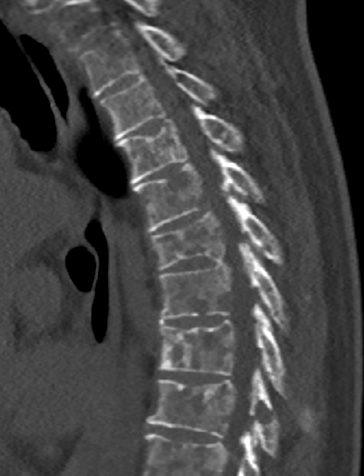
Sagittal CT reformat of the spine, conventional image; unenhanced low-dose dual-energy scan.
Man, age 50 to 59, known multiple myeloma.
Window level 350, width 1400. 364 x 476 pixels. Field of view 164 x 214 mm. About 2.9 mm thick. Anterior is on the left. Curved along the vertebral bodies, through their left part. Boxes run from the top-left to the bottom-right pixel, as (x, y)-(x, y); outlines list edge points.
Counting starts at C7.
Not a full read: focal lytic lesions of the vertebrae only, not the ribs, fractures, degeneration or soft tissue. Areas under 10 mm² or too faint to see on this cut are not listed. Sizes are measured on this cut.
Vertebrae in view: C7 to T10.
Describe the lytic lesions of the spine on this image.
| Label | Size on this cut | Position |
|---|---|---|
| osteolytic lesion | partly visible | seen as 2 separate areas, outline (94, 0) (101, 0) (98, 5) (113, 9) (112, 13) (106, 14) (108, 17) (104, 23) (112, 28) (113, 37) (127, 46) (119, 62) (130, 61) (131, 64) (121, 73) (123, 77) (111, 77) (116, 71) (107, 67) (109, 56) (102, 46) (80, 51) (82, 45) (79, 42) (70, 43) (66, 51) (84, 64) (90, 86) (87, 87) (79, 68) (53, 48) (40, 27) (31, 21) (31, 16) (59, 11) (70, 5) (89, 6) (87, 12) (95, 14) (99, 10) (91, 4) and (36, 0)-(53, 8) |
| osteolytic lesion | 11 mm | seen as 2 separate areas, of which the first was measured, (142, 147)-(157, 166) and (155, 139)-(173, 146) |
| osteolytic lesion | 11 mm | seen as 2 separate areas, of which the first was measured, (168, 174)-(191, 190) and (141, 193)-(149, 202) |
| osteolytic lesion | 5 mm | (166, 195)-(176, 204) |
| osteolytic lesion | 9 mm | (163, 235)-(180, 248) |
| osteolytic lesion | 11 mm | seen as 2 separate areas, of which the first was measured, (185, 228)-(208, 239) and (187, 244)-(205, 254) |
| osteolytic lesion | 10 mm | (187, 297)-(208, 314) |
| osteolytic lesion | 6 mm | (217, 296)-(229, 309) |
| osteolytic lesion | 7 mm | (172, 345)-(182, 358) |
| osteolytic lesion | 8 mm | seen as 2 separate areas, of which the first was measured, (202, 333)-(216, 349) and (220, 325)-(228, 334) |
| osteolytic lesion | 15 mm | seen as 2 separate areas, of which the first was measured, outline (185, 388) (190, 388) (193, 394) (202, 395) (201, 401) (204, 406) (200, 413) (194, 411) (186, 399) (174, 395) (176, 392) (180, 392) and (218, 385)-(227, 397) |
| osteolytic lesion | 11 mm | (257, 401)-(271, 423) |
| osteolytic lesion | partly visible | seen as 3 separate areas, (165, 460)-(184, 475), (150, 468)-(158, 475) and (161, 443)-(171, 449) |
| osteolytic lesion | partly visible | outline (201, 445) (205, 448) (206, 453) (203, 468) (211, 472) (212, 475) (200, 475) (194, 468) (194, 465) (200, 459) (196, 455) (194, 449) |